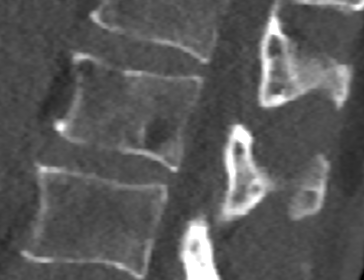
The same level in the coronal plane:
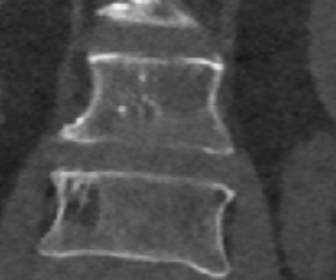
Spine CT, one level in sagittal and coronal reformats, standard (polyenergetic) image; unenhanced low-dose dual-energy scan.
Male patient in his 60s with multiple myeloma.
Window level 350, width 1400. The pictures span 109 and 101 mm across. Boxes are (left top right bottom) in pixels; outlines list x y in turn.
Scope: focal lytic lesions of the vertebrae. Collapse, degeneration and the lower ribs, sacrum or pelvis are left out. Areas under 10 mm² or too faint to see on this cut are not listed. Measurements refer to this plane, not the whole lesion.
Region: thoracic and lumbar spine.
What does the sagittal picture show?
- 6 by 4 mm lytic lesion, at (86 101 104 116).
- 11 by 7 mm lytic lesion, at (145 119 176 150); mean about -20 HU.
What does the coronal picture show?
12 by 10 mm lytic lesion, at (64 190 98 227); mean about -20 HU.